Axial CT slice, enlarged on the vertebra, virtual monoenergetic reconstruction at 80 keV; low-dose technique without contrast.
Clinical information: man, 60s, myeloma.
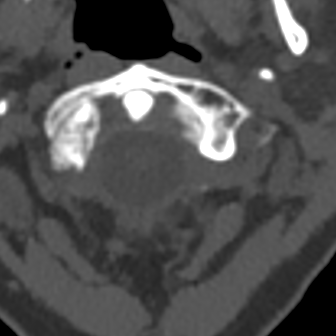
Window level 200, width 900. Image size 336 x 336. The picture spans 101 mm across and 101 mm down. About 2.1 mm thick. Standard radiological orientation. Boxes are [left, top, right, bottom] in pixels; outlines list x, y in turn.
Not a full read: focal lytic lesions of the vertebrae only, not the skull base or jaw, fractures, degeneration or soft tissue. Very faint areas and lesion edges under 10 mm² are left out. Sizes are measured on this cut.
The slice cuts parts of C1 and C2.
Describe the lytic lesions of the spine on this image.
No lytic lesion is recorded on this cut.